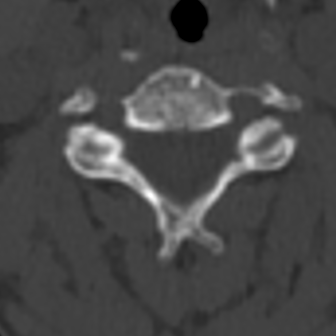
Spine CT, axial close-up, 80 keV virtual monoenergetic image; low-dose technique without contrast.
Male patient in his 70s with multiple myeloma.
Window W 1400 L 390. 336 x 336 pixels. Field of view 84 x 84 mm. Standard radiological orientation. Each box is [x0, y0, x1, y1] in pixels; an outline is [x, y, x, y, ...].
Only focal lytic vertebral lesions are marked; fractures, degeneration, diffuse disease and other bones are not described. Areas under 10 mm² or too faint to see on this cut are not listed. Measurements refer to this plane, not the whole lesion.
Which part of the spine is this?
The slice lies in the cervical spine.
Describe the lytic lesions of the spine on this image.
No lytic lesion was outlined on this cut.